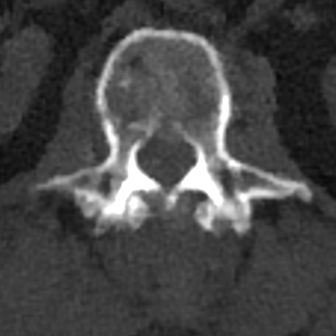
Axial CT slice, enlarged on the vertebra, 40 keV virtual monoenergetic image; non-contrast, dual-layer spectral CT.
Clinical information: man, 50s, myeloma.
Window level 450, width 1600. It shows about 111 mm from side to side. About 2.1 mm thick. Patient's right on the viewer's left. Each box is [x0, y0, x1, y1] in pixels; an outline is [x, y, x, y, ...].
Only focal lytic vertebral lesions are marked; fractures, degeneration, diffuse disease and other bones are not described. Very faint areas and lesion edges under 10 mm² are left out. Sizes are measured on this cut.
The slice lies in the lumbar spine.
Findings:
| Label | Size on this cut | Position |
|---|---|---|
| focal lytic lesion | 14 x 10 mm | [104, 86, 139, 126] |
| focal lytic lesion | 5 x 4 mm | [128, 57, 142, 68] |